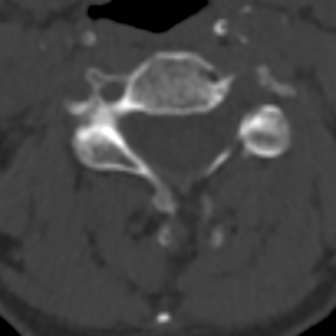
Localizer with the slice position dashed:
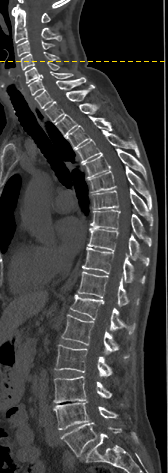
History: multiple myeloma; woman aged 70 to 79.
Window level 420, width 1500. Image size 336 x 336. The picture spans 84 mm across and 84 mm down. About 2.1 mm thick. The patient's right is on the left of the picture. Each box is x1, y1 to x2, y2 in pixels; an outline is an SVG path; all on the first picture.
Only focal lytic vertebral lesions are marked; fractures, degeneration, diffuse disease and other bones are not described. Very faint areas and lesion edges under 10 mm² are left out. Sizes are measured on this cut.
First image: axial CT slice, enlarged on the vertebra, standard (polyenergetic) image; low-dose, no contrast.
Levels in the slice: C4 and C5.
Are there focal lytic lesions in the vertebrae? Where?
No lytic lesion is recorded on this cut.